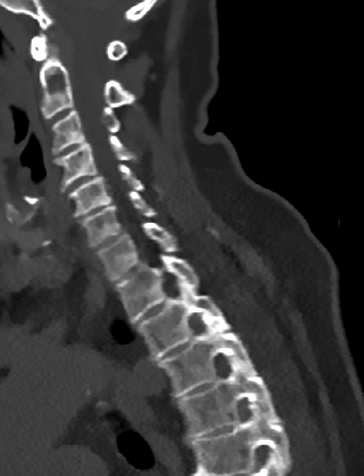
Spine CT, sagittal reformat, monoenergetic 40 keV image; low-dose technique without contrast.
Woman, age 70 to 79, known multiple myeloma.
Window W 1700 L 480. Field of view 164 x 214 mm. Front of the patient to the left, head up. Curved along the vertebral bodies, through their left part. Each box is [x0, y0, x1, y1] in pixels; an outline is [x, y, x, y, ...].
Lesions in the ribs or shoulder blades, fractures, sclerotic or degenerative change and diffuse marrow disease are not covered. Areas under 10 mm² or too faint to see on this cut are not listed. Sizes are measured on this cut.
Levels shown: C1 to T6.
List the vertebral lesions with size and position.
- Focal lytic lesion, 10 by 8 mm, at [47, 74, 65, 93].
- Focal lytic lesion, 4 by 3 mm, at [95, 220, 103, 227].
- Focal lytic lesion, 9 by 3 mm, at [149, 331, 161, 347].
- Focal lytic lesion, 7 by 4 mm, at [174, 361, 183, 374].
- Focal lytic lesion, 6 by 3 mm, at [195, 409, 206, 418].